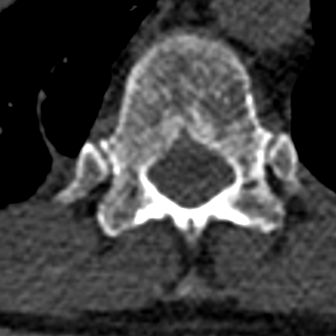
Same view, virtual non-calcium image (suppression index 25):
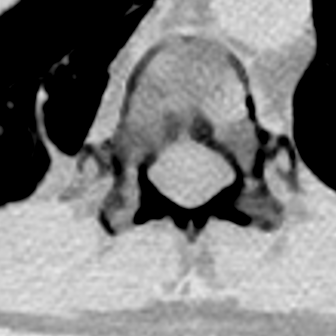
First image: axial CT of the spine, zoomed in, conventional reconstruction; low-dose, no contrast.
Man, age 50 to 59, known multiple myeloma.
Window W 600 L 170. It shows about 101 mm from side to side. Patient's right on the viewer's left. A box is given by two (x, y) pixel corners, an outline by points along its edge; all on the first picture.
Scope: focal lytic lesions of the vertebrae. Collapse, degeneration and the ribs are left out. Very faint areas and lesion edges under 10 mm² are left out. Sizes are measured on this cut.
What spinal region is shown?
The slice lies in the thoracic spine.
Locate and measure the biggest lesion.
Lytic lesion, 16 x 13 mm, outline (226, 73) (230, 79) (237, 79) (242, 85) (245, 94) (245, 113) (239, 120) (234, 119) (219, 127) (207, 114) (207, 109) (200, 105) (198, 98) (213, 96) (217, 101) (226, 103) (229, 100) (224, 95) (227, 89) (224, 81).
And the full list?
Lytic lesion, 6 x 3 mm, at (170, 90)-(180, 108).
Lytic lesion, 16 x 13 mm, outline (226, 73) (230, 79) (237, 79) (242, 85) (245, 94) (245, 113) (239, 120) (234, 119) (219, 127) (207, 114) (207, 109) (200, 105) (198, 98) (213, 96) (217, 101) (226, 103) (229, 100) (224, 95) (227, 89) (224, 81).